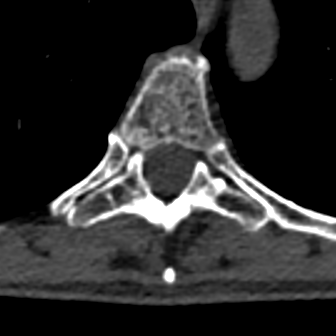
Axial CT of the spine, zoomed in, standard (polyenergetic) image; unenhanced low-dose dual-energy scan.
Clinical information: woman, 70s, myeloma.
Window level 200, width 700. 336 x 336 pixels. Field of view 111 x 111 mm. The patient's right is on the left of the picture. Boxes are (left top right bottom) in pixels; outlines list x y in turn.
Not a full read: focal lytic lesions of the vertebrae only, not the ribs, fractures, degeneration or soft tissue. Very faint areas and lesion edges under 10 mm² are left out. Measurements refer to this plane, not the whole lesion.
The slice lies in the thoracic spine.
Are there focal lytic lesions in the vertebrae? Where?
| Label | Size on this cut | Position |
|---|---|---|
| lytic lesion | 1.1 x 0.6 cm | seen as 2 separate areas, of which the first was measured, (135 96 154 127) and (155 71 174 83) |